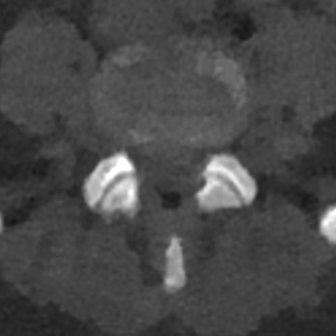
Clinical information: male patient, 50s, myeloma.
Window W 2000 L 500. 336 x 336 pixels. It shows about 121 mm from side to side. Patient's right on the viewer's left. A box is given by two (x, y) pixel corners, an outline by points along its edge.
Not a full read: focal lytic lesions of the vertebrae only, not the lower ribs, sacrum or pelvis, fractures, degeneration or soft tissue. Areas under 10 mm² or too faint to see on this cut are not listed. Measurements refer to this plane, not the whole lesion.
Axial CT slice, enlarged on the vertebra, 40 keV virtual monoenergetic image; low-dose technique without contrast.
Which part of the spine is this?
The slice lies in the lumbar spine.
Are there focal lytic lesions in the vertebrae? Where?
No lytic lesion is recorded on this cut.